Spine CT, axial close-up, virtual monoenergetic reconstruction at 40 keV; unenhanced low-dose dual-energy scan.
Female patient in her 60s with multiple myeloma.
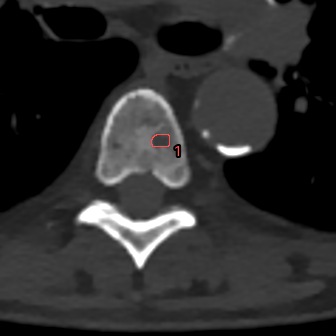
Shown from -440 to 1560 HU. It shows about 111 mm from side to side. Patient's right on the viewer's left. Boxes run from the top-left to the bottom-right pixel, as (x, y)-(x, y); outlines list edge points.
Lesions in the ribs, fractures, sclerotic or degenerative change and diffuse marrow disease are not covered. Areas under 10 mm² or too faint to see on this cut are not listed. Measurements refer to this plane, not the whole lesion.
The slice lies in the thoracic spine.
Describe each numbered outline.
1. 0.6 x 0.3 cm osteolytic lesion, at (152, 135)-(168, 145).